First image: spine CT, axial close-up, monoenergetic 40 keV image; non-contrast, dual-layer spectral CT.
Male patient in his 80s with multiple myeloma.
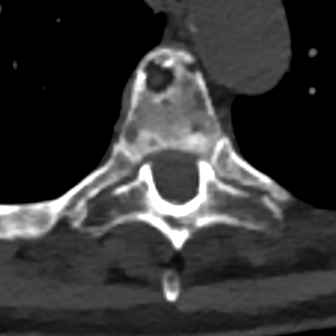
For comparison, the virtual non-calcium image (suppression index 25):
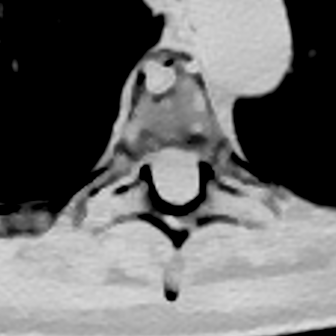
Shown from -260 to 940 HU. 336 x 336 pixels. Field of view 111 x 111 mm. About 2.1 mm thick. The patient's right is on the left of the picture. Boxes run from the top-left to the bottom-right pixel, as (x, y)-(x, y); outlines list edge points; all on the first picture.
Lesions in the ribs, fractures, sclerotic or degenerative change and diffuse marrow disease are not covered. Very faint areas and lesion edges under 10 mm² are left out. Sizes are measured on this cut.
Thoracic spine.
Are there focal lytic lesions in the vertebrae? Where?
[{"label": "osteolytic lesion", "size": "0.5 x 0.4 cm", "location": "(125, 127)-(136, 140)"},
{"label": "osteolytic lesion", "size": "1.1 x 1.0 cm", "location": "outline (150, 61) (168, 67) (175, 75) (174, 80) (159, 92) (153, 92) (146, 85) (146, 65)"},
{"label": "osteolytic lesion", "size": "0.6 x 0.3 cm", "location": "(194, 94)-(204, 110)"}]